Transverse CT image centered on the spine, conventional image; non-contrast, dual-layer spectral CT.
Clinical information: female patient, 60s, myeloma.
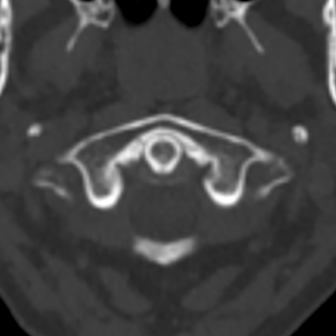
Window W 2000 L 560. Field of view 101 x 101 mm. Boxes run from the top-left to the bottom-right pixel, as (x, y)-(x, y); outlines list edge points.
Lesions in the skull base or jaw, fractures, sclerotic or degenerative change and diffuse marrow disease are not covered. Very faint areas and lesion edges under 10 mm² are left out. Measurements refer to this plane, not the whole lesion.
The slice cuts parts of C1 and C2.
The vertebra's cross-section is at (33, 114)-(291, 263).
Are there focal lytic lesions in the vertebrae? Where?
No lytic lesion is recorded on this cut.